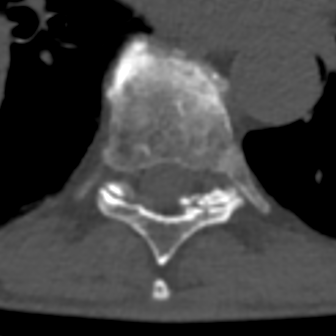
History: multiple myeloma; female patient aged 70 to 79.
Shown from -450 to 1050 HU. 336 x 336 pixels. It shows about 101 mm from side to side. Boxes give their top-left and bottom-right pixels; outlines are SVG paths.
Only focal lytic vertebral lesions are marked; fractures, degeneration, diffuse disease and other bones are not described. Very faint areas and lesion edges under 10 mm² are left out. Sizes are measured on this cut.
Transverse CT image centered on the spine, conventional image; low-dose technique without contrast.
Region: thoracic spine.
The slice cuts parts of T8 and T9.
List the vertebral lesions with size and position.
| Label | Size on this cut | Position |
|---|---|---|
| osteolytic lesion | 9 mm | x1=117 y1=128 x2=130 y2=157 |